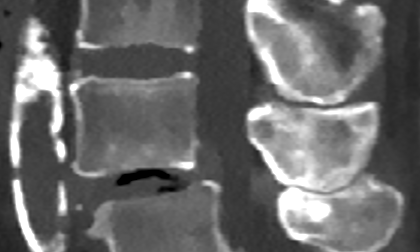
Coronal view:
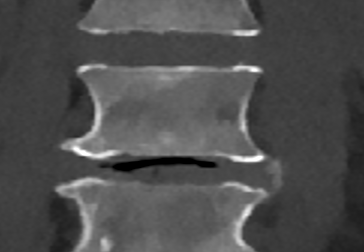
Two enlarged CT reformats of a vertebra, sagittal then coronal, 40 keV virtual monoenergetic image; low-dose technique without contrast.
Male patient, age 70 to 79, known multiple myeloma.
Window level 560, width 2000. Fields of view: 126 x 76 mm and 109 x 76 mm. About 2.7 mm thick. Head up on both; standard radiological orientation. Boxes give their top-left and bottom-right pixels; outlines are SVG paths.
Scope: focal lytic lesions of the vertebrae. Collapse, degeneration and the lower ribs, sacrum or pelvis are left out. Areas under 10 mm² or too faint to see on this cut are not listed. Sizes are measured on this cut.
The pictures show the lumbar spine.
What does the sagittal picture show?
No focal lytic lesion is marked on this image.
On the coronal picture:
No lytic lesion was outlined on this cut.